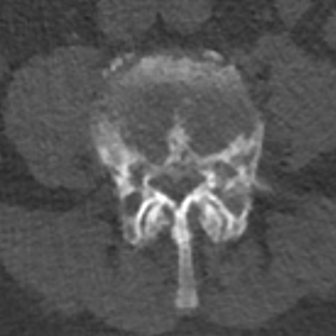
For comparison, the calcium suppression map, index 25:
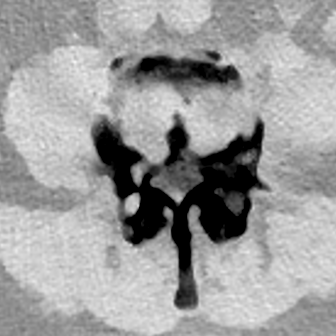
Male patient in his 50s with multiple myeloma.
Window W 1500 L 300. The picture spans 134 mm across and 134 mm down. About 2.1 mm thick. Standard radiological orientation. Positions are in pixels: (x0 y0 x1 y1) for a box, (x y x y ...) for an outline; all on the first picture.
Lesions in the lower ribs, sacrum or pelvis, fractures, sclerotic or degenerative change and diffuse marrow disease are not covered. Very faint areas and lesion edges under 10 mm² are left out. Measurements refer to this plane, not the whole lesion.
First image: transverse CT image centered on the spine, standard (polyenergetic) image; unenhanced low-dose dual-energy scan.
The slice lies in the lumbar spine.
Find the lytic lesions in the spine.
- 6 by 5 mm lytic lesion, at (125 197 136 211).
- 7 by 4 mm lytic lesion, at (132 167 141 184).
- 5 by 2 mm lytic lesion, at (245 151 253 162).